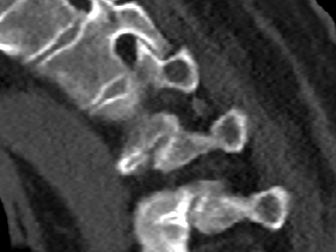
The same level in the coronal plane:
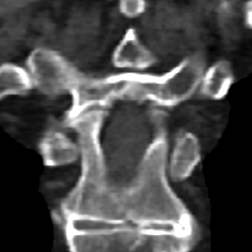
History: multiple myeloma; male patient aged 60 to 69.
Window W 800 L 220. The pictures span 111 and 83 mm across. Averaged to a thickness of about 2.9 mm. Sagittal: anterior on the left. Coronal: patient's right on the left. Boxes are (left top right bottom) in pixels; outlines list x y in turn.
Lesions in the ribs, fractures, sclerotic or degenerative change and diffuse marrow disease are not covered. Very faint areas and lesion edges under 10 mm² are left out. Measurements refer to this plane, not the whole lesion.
Spine CT, one level in sagittal and coronal reformats, conventional image; low-dose, no contrast.
The pictures show the thoracic spine.
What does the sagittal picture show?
| Finding | Size | Location |
|---|---|---|
| osteolytic lesion | 8 by 7 mm, attenuation near 0 HU | (166 61 186 81) |
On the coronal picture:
| Finding | Size | Location |
|---|---|---|
| osteolytic lesion | 8 by 6 mm | (173 73 193 93) |
| osteolytic lesion | partly visible, attenuation near 40 HU | (108 238 154 251) |
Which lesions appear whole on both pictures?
Sagittal (166 61 186 81) matches coronal (173 73 193 93); AP 7 mm, transverse 7 mm, craniocaudal 7 mm.